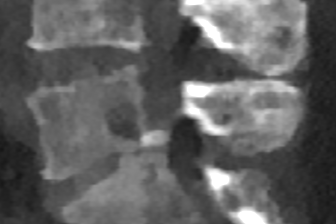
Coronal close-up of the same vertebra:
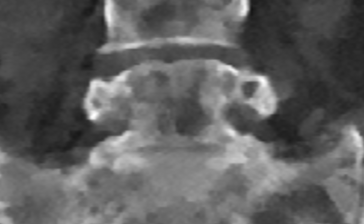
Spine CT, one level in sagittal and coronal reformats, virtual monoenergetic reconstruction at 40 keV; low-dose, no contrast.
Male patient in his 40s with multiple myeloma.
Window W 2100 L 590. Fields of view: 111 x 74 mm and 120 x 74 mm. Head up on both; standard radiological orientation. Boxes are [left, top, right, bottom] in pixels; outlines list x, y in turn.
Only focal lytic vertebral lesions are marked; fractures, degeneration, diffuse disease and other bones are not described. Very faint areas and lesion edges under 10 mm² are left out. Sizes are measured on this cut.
Lumbar spine.
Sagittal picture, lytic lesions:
0.7 x 0.5 cm focal lytic lesion, at [40, 97, 56, 118]. Focal lytic lesion, 1.4 x 1.0 cm, at [105, 103, 139, 140].
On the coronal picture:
Focal lytic lesion, 1.2 x 0.7 cm, at [141, 1, 175, 28]. Focal lytic lesion, 2.4 x 1.6 cm, outline [197, 73, 202, 74, 198, 80, 198, 101, 210, 119, 210, 123, 201, 127, 196, 135, 189, 137, 180, 135, 176, 131, 176, 125, 170, 120, 166, 128, 167, 134, 162, 135, 158, 128, 158, 116, 168, 115, 171, 110, 163, 105, 164, 101, 167, 98, 189, 97, 188, 89, 196, 80]. 0.5 x 0.4 cm focal lytic lesion, at [244, 81, 256, 97].
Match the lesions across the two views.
The lesion at [105, 103, 139, 140] (sagittal) is the one at [157, 73, 210, 137] (coronal): 11 mm front to back, 18 mm side to side, 21 mm tall.